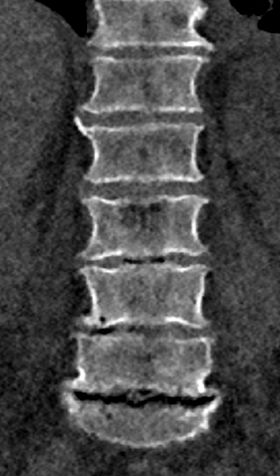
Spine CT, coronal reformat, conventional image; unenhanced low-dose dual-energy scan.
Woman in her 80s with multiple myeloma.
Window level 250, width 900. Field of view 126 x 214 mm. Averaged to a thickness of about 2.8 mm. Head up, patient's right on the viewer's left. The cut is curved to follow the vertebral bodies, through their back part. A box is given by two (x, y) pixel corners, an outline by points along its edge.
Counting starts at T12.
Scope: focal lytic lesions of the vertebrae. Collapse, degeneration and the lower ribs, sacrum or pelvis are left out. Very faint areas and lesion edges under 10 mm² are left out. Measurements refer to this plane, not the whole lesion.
The image shows T12 to L5.
Spine lesions on this image:
[{"label": "osteolytic lesion", "size": "20 x 12 mm", "location": "outline (130, 204) (137, 204) (144, 207) (148, 207) (151, 204) (159, 204) (162, 209) (156, 212) (151, 211) (146, 214) (145, 223) (147, 227) (143, 229) (139, 222) (132, 225) (122, 223) (121, 220) (124, 215) (119, 210)"}]